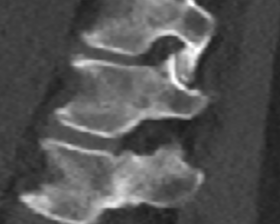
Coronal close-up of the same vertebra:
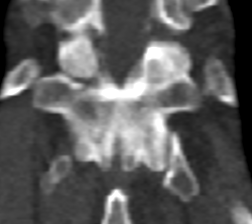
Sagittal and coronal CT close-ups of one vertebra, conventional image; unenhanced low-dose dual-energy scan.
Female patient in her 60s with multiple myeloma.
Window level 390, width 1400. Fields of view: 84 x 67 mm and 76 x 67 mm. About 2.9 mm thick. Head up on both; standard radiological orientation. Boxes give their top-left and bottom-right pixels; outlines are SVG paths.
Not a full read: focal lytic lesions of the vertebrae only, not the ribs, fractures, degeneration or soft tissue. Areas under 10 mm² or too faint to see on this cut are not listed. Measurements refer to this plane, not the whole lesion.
Region: thoracic spine.
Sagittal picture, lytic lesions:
Focal osteolytic lesion, 11 by 6 mm, at x1=162 y1=90 x2=197 y2=111.
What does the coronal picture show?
Focal osteolytic lesion, 7 by 5 mm, at x1=170 y1=84 x2=185 y2=104.
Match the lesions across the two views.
The lesion at x1=162 y1=90 x2=197 y2=111 (sagittal) is the one at x1=170 y1=84 x2=185 y2=104 (coronal): 11 mm front to back, 5 mm side to side, 6 mm tall.